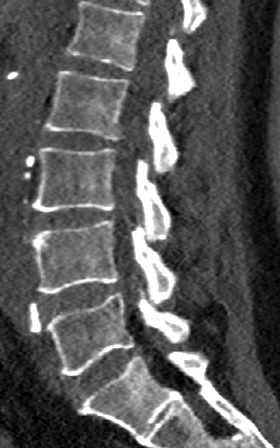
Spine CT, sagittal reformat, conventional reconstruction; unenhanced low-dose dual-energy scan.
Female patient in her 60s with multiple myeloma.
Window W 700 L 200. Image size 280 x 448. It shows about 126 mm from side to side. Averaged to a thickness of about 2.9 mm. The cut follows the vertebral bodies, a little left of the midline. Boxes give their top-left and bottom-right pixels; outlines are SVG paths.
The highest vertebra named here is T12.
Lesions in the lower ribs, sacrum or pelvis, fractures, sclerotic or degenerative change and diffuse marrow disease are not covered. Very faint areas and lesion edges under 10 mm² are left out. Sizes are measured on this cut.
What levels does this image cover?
The image shows T12 to L5.
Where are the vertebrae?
T12: x1=136 y1=0 x2=207 y2=31
L1: x1=67 y1=2 x2=193 y2=99
L2: x1=45 y1=72 x2=177 y2=171
L3: x1=32 y1=148 x2=170 y2=241
L4: x1=32 y1=221 x2=174 y2=302
L5: x1=47 y1=294 x2=187 y2=374
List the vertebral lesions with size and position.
No focal lytic lesion is marked on this image.